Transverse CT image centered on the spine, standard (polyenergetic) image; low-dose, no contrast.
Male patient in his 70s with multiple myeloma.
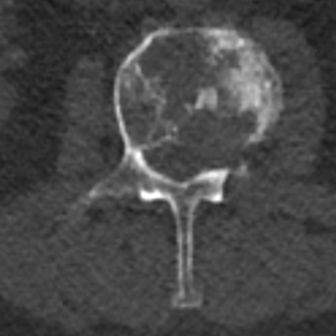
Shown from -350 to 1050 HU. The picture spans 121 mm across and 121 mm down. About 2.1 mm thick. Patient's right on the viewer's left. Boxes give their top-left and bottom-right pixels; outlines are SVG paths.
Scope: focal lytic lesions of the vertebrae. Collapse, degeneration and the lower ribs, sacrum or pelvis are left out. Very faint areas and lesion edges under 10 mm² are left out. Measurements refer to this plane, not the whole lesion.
Region: lumbar spine.
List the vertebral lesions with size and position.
Osteolytic lesion, 16 mm, at x1=122 y1=98 x2=154 y2=139. Osteolytic lesion, 32 mm, seen as 2 separate areas, of which the first was measured, outline M193 34L205 42V50L200 53L201 83L195 90L194 102L184 104L186 115L174 121L163 115L167 100L160 85L162 79L144 72L141 56L156 41L162 43L168 38Z and x1=179 y1=109 x2=254 y2=143.
In all, two osteolytic lesions on this image. Largest: 32 mm.